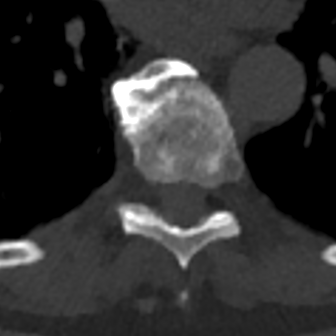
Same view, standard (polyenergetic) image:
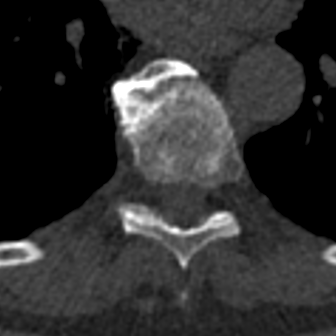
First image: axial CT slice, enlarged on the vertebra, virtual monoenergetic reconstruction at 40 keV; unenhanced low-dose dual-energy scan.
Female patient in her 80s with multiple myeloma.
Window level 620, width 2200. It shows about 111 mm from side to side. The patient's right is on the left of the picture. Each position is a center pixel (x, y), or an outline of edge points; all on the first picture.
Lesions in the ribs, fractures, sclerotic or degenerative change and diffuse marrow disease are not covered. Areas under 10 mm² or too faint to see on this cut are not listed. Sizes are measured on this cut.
Thoracic spine.
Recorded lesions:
No focal lytic lesion is marked on this image.